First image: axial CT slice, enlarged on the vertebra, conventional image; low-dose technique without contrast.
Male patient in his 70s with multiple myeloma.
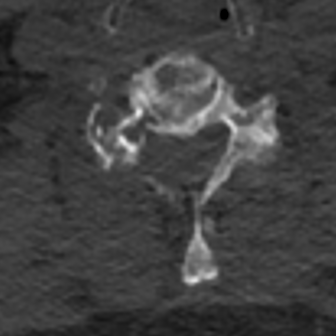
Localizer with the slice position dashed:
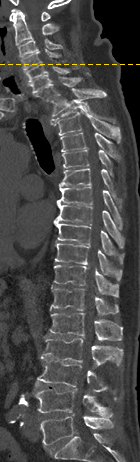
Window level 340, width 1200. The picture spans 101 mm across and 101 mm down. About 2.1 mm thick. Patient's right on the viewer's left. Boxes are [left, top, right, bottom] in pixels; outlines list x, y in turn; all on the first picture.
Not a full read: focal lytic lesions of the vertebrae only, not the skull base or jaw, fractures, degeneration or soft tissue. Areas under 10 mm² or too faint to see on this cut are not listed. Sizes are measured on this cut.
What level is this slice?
The slice cuts parts of C4, C5 and C6.
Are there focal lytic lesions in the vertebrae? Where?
- Focal osteolytic lesion, 0.7 x 0.6 cm, at [156, 65, 177, 86].